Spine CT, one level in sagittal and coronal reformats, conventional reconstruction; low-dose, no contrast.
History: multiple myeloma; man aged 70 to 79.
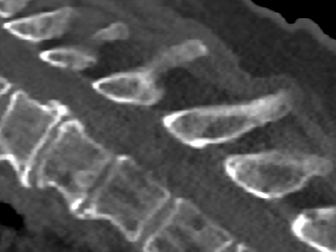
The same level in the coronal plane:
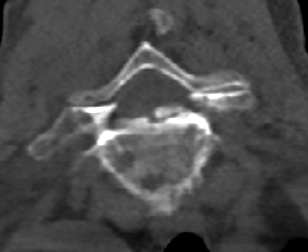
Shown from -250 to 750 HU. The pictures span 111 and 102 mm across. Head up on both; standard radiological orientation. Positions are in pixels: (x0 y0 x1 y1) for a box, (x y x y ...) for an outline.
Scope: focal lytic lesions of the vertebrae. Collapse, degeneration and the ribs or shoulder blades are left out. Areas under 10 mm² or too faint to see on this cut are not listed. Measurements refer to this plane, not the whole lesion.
Cervical and thoracic spine.
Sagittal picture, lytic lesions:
- Focal lytic lesion, 5 by 4 mm, at (58 172 71 186).
- Focal lytic lesion, 11 by 4 mm, at (114 187 141 208).
- Focal lytic lesion, partly visible, seen as 2 separate areas, (172 228 201 251) and (155 240 176 251).
- Focal lytic lesion, 5 by 4 mm, at (190 216 204 230).
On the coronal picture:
Focal lytic lesion, 8 by 6 mm, outline (126 151 134 155 134 161 127 170 120 171 115 155).
Focal lytic lesion, 9 by 5 mm, outline (150 174 154 176 161 174 167 180 153 190 143 188 141 180).
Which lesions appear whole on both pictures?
Sagittal (58 172 71 186) matches coronal (141 174 167 190).